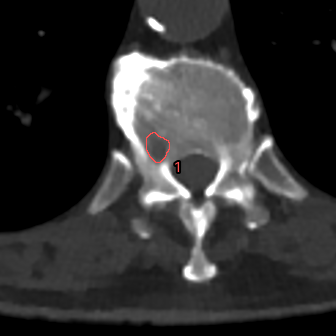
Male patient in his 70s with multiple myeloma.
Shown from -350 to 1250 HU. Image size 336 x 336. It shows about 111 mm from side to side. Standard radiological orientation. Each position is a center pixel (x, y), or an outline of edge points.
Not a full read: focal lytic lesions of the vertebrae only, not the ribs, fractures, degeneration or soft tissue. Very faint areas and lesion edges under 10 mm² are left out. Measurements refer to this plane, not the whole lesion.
Axial CT of the spine, zoomed in, virtual monoenergetic reconstruction at 40 keV; non-contrast, dual-layer spectral CT.
The slice lies in the thoracic spine.
Levels in the slice: T10 and T11.
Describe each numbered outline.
1. Focal osteolytic lesion, 10 x 7 mm, at center (157, 147).